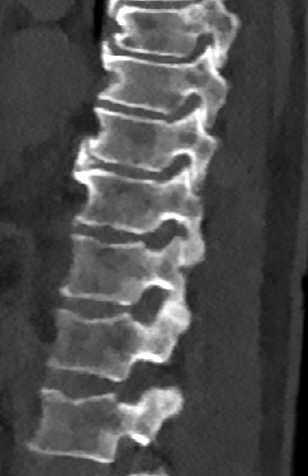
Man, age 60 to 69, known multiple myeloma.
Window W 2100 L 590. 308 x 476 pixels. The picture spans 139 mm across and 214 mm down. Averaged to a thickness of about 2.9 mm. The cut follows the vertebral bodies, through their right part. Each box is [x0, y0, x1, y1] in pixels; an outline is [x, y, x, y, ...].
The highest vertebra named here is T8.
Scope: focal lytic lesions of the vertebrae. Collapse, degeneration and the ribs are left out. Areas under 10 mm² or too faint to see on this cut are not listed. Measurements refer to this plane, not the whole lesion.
Sagittal CT reformat of the spine, monoenergetic 40 keV image; low-dose, no contrast.
The image shows T8 to L2.
Vertebrae:
T8: [111, 0, 238, 65]
T9: [98, 44, 227, 125]
T10: [75, 107, 217, 187]
T11: [74, 168, 203, 262]
T12: [61, 234, 189, 327]
L1: [48, 302, 182, 406]
L2: [29, 387, 176, 461]
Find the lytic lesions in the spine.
[{"label": "osteolytic lesion", "size": "5 x 3 mm", "location": "[124, 39, 133, 45]"},
{"label": "osteolytic lesion", "size": "11 x 6 mm", "location": "[135, 15, 156, 29]"},
{"label": "osteolytic lesion", "size": "20 x 11 mm", "location": "outline [122, 120, 129, 120, 134, 126, 137, 123, 153, 124, 153, 133, 148, 132, 147, 136, 153, 139, 154, 144, 133, 144, 133, 141, 127, 137, 126, 134, 126, 130, 129, 127, 128, 124, 116, 123]"},
{"label": "osteolytic lesion", "size": "6 x 4 mm", "location": "[179, 133, 192, 141]"},
{"label": "osteolytic lesion", "size": "12 x 11 mm", "location": "outline [72, 334, 86, 337, 82, 343, 82, 347, 85, 351, 90, 353, 79, 353, 77, 357, 68, 357, 66, 355, 69, 353, 68, 346, 70, 343, 68, 340, 71, 338]"},
{"label": "osteolytic lesion", "size": "12 x 9 mm", "location": "outline [117, 326, 124, 327, 130, 333, 121, 352, 118, 352, 107, 344, 109, 335, 112, 337, 120, 337, 123, 334, 124, 332, 118, 330]"},
{"label": "osteolytic lesion", "size": "18 x 9 mm", "location": "outline [94, 410, 98, 410, 103, 414, 113, 415, 113, 420, 119, 423, 118, 426, 114, 429, 107, 425, 98, 429, 93, 429, 90, 428, 90, 424, 82, 424, 81, 423, 84, 422, 85, 419, 81, 412, 92, 412]"}]